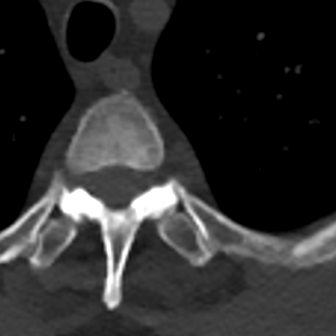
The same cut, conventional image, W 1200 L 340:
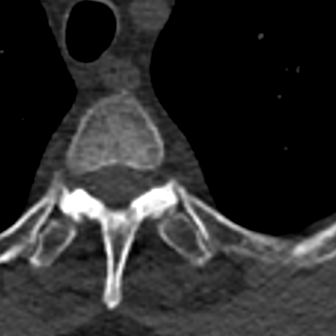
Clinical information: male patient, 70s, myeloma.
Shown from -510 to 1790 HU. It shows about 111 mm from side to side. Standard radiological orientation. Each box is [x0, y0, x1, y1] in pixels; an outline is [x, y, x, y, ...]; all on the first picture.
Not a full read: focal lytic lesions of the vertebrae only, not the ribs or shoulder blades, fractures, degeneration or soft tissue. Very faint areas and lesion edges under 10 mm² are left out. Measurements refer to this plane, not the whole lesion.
Top picture: axial CT slice, enlarged on the vertebra, virtual monoenergetic reconstruction at 40 keV; unenhanced low-dose dual-energy scan.
The slice lies in the thoracic spine.
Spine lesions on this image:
No focal lytic lesion is marked on this image.